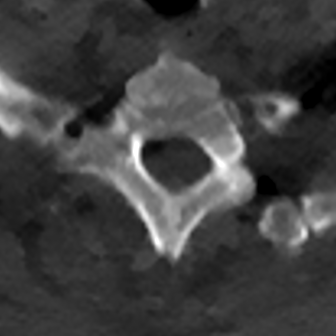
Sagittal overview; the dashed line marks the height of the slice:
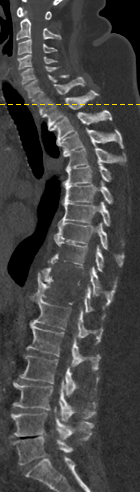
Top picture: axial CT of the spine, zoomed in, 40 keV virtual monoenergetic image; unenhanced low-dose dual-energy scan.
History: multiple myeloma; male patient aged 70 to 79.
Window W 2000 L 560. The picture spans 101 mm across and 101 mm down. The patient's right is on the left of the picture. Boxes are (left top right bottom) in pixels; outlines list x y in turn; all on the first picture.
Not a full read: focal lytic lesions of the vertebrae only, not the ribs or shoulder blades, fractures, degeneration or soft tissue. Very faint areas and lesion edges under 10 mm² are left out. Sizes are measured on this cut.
Levels in the slice: C7, T1 and T2.
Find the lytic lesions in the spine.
No lytic lesion is recorded on this cut.